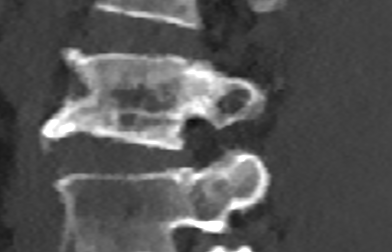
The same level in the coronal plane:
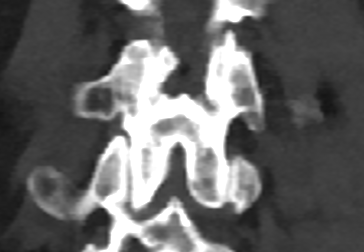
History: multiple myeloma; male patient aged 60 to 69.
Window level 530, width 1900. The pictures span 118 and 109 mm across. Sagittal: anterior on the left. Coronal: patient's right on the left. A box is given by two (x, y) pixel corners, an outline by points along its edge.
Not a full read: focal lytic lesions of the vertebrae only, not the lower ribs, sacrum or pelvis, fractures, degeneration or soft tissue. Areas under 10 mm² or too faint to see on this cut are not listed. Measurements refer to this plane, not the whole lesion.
Sagittal and coronal CT close-ups of one vertebra, 40 keV virtual monoenergetic image; low-dose, no contrast.
The pictures show the lumbar spine.
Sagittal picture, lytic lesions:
[{"label": "lytic lesion", "size": "18 x 8 mm", "location": "seen as 2 separate areas, of which the first was measured, outline (141, 84) (145, 89) (151, 90) (158, 101) (169, 102) (170, 107) (147, 110) (142, 104) (119, 106) (118, 99) (111, 95) (114, 90) (135, 89) and outline (129, 113) (135, 114) (139, 119) (163, 121) (159, 124) (124, 126) (121, 117)"},
{"label": "lytic lesion", "size": "10 x 6 mm", "location": "outline (239, 89) (247, 94) (241, 98) (243, 104) (234, 112) (223, 112) (219, 108) (219, 102)"},
{"label": "lytic lesion", "size": "partly visible", "location": "(66, 234)-(74, 251)"}]
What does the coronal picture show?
[{"label": "lytic lesion", "size": "8 x 7 mm", "location": "outline (94, 88) (106, 88) (110, 91) (111, 102) (106, 109) (93, 111) (86, 104) (89, 93)"}]
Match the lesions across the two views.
The lesion at (219, 89)-(247, 112) (sagittal) is the one at (86, 88)-(111, 111) (coronal): 8 mm front to back, 8 mm side to side, 7 mm tall.